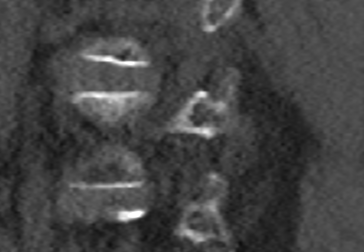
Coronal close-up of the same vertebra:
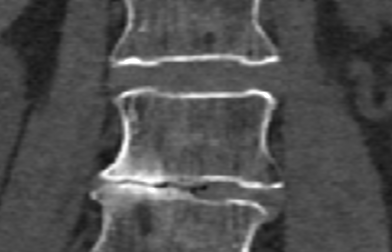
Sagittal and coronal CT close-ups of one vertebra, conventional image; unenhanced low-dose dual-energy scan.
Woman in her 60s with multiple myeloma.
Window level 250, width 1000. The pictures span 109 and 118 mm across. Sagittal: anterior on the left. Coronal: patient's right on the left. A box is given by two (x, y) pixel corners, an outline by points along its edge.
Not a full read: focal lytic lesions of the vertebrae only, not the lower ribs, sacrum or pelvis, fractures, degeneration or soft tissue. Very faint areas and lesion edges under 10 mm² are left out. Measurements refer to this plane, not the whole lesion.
Lumbar spine.
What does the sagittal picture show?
- Focal lytic lesion, 1.3 x 0.6 cm, at (83, 161)-(125, 184).
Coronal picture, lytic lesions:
Focal lytic lesion, 0.6 x 0.4 cm, at (197, 32)-(215, 45).
Focal lytic lesion, 0.7 x 0.4 cm, at (135, 98)-(147, 121).
Focal lytic lesion, 0.7 x 0.5 cm, at (190, 112)-(211, 130).
Focal lytic lesion, 0.6 x 0.4 cm, at (232, 154)-(244, 175).
Focal lytic lesion, 0.6 x 0.4 cm, at (266, 164)-(280, 181).
Focal lytic lesion, 0.9 x 0.5 cm, seen as 2 separate areas, of which the first was measured, (135, 204)-(150, 231) and (184, 206)-(200, 217).
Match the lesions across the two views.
The lesion at (83, 161)-(125, 184) (sagittal) is the one at (266, 164)-(280, 181) (coronal): 13 mm front to back, 4 mm side to side, 7 mm tall.